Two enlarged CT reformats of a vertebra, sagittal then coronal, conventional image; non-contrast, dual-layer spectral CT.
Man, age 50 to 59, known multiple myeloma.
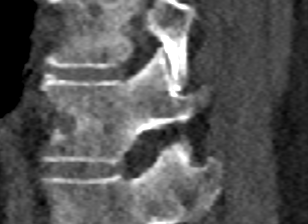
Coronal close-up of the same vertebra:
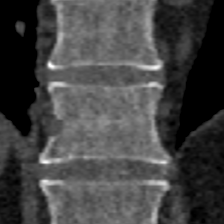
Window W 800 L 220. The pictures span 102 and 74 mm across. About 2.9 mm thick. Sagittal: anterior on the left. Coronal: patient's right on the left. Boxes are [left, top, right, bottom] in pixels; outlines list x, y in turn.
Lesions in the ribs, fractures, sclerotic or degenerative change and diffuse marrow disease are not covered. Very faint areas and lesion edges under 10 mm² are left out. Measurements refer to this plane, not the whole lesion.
Region: thoracic spine.
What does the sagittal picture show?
| Finding | Size | Location |
|---|---|---|
| focal lytic lesion | 0.6 x 0.5 cm | [58, 117, 74, 134] |
| focal lytic lesion | 0.6 x 0.5 cm | [107, 193, 121, 211] |
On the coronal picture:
| Label | Size on this cut | Position |
|---|---|---|
| focal lytic lesion | 0.6 x 0.4 cm | [48, 119, 62, 135] |
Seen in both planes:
Sagittal [58, 117, 74, 134] matches coronal [48, 119, 62, 135]; AP 5 mm, transverse 5 mm, craniocaudal 6 mm.